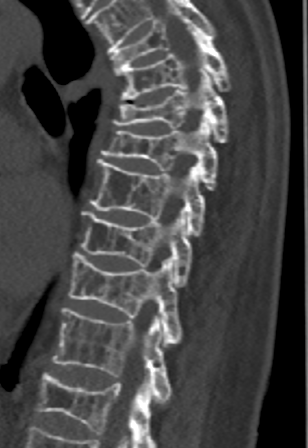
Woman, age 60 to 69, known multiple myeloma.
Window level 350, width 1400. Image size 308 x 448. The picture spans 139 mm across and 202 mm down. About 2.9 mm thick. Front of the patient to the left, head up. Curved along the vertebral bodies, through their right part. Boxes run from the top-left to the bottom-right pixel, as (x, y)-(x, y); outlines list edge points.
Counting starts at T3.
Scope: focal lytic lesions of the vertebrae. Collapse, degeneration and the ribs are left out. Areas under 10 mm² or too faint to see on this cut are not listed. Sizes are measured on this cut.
Sagittal CT reformat of the spine, conventional reconstruction; non-contrast, dual-layer spectral CT.
The image shows T3 to L2.
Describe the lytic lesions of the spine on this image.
Focal osteolytic lesion, 5 x 3 mm, at (116, 15)-(124, 22). Focal osteolytic lesion, 7 x 4 mm, at (149, 33)-(158, 46). 12 x 9 mm focal osteolytic lesion, at (136, 70)-(161, 90). Focal osteolytic lesion, 6 x 4 mm, in 3 parts (size of the first), (138, 141)-(148, 152), (123, 143)-(132, 152) and (153, 148)-(162, 155). 20 x 16 mm focal osteolytic lesion, at (101, 170)-(142, 206). Focal osteolytic lesion, 13 x 10 mm, in 2 parts (size of the first), (88, 223)-(109, 250) and (115, 235)-(128, 250). 24 x 11 mm focal osteolytic lesion, outline (94, 274) (109, 280) (120, 279) (121, 284) (123, 286) (125, 283) (128, 283) (128, 287) (122, 292) (123, 296) (118, 299) (110, 298) (112, 286) (109, 283) (101, 283) (89, 293) (86, 293) (86, 288) (83, 286) (78, 294) (76, 294) (75, 289) (77, 284) (79, 282) (87, 284) (94, 278). Focal osteolytic lesion, 17 x 7 mm, in 3 parts (size of the first), (93, 328)-(111, 364), (66, 341)-(89, 362) and (70, 320)-(78, 337). Focal osteolytic lesion, 13 x 9 mm, at (49, 387)-(72, 407). Focal osteolytic lesion, partly shown, at (38, 440)-(54, 447).
Total: ten focal osteolytic lesions.